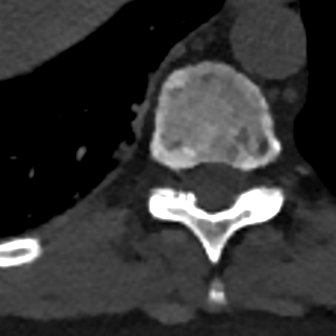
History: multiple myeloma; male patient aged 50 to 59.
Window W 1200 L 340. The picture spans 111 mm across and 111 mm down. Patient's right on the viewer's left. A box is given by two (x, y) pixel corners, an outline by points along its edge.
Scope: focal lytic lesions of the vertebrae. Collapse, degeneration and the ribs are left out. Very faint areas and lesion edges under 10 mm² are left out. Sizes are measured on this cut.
Axial CT of the spine, zoomed in, 40 keV virtual monoenergetic image; low-dose technique without contrast.
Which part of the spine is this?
The slice lies in the thoracic spine.
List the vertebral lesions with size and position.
- Focal osteolytic lesion, 6 x 4 mm, at (236, 127)-(249, 145).
- Focal osteolytic lesion, 6 x 4 mm, at (256, 138)-(267, 155).